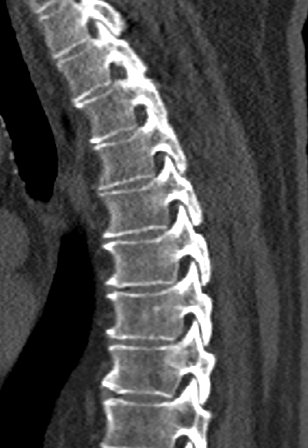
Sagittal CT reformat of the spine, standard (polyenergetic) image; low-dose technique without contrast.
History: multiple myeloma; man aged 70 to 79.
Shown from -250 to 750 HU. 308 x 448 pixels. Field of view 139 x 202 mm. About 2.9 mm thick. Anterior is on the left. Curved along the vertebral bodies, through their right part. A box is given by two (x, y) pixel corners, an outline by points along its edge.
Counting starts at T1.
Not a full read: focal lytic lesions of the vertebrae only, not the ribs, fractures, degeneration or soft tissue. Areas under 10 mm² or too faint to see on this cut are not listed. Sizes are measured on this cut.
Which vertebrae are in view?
Vertebrae in view: T1 to T10.
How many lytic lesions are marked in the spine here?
One osteolytic lesion.
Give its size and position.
- Osteolytic lesion, 9 by 6 mm, at (149, 371)-(161, 389).